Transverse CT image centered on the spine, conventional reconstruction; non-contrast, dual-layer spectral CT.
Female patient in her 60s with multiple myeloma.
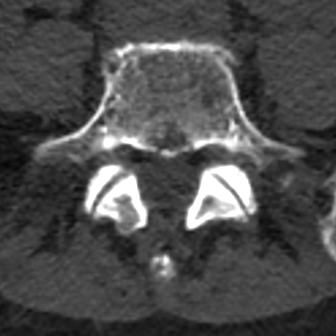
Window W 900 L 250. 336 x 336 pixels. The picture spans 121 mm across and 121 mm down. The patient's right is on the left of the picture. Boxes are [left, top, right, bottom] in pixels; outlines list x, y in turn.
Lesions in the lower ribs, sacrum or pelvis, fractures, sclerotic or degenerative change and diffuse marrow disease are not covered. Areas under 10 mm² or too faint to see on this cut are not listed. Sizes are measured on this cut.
Lumbar spine.
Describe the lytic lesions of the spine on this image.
Osteolytic lesion, 7 x 3 mm, at [99, 108, 114, 124]. 12 x 10 mm osteolytic lesion, at [151, 122, 185, 148]. 8 x 5 mm osteolytic lesion, at [202, 90, 220, 107].
In all, three osteolytic lesions on this image. The largest measures 12 x 10 mm.